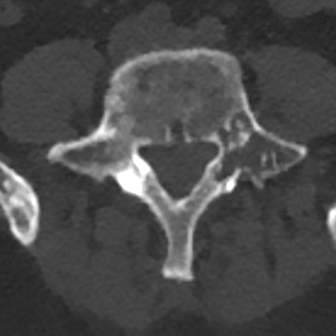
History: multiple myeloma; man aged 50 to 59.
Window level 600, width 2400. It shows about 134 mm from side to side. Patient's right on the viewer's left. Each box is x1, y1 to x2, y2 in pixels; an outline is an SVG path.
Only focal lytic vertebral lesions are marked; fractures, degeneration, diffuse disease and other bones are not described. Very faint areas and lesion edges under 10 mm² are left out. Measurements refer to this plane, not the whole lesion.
Axial CT of the spine, zoomed in, virtual monoenergetic reconstruction at 40 keV; non-contrast, dual-layer spectral CT.
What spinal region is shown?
Region: lumbar spine.
This is L5.
L5 lies at x1=48 y1=47 x2=304 y2=280.
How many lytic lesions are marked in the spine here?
Three lytic lesions.
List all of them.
- 9 by 4 mm lytic lesion, at x1=139 y1=70 x2=150 y2=90.
- 8 by 5 mm lytic lesion, at x1=171 y1=120 x2=182 y2=140.
- 26 by 13 mm lytic lesion, in 2 parts (size of the first), outline M255 132L270 144L269 148L260 153V167L254 170L248 165H236L233 167V172L230 175L218 180L217 175L222 169V160L225 154L244 147L251 140V136Z and x1=219 y1=120 x2=235 y2=145.